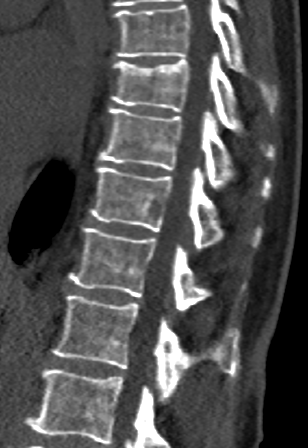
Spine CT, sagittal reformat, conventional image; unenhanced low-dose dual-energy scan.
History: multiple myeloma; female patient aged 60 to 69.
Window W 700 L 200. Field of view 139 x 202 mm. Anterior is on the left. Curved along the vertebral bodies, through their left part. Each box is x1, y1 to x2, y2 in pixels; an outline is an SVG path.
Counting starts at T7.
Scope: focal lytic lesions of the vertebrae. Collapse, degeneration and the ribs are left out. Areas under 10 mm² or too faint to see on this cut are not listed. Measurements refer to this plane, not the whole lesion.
Levels shown: T7 to L2.
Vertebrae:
T7: x1=114 y1=0 x2=236 y2=8
T8: x1=115 y1=0 x2=274 y2=100
T9: x1=112 y1=55 x2=271 y2=155
T10: x1=99 y1=109 x2=269 y2=195
T11: x1=90 y1=167 x2=258 y2=248
T12: x1=68 y1=229 x2=206 y2=310
L1: x1=53 y1=297 x2=239 y2=400
L2: x1=27 y1=370 x2=169 y2=447
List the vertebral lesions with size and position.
| Finding | Size | Location |
|---|---|---|
| lytic lesion | 6 x 5 mm | x1=127 y1=18 x2=137 y2=28 |
| lytic lesion | 9 x 6 mm | x1=149 y1=201 x2=161 y2=219 |